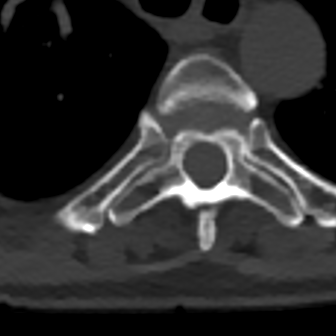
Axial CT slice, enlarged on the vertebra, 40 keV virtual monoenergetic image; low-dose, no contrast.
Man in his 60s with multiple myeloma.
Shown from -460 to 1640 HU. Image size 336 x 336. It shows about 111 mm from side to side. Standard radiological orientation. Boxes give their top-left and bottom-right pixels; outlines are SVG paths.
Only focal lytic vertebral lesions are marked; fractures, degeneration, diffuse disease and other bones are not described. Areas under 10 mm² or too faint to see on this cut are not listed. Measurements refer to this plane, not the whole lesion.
Region: thoracic spine.
The slice cuts parts of T5 and T6.
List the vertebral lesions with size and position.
Lytic lesion, 8 by 4 mm, at x1=203 y1=63 x2=224 y2=76.